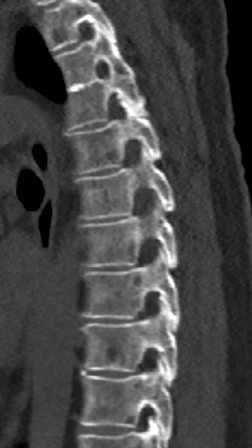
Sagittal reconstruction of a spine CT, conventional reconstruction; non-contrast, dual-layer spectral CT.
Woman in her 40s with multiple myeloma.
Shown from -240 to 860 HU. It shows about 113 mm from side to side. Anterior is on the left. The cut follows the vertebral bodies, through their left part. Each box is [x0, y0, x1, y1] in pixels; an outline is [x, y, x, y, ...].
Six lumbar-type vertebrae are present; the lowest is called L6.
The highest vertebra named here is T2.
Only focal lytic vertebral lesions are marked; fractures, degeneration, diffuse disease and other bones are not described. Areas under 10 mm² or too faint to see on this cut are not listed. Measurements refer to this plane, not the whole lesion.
Vertebrae in view: T2 to T11.
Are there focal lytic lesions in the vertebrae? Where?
- Focal lytic lesion, 8 mm, at [53, 26, 67, 42].
- Focal lytic lesion, 11 mm, seen as 2 separate areas, of which the first was measured, [88, 142, 102, 163] and [106, 151, 114, 159].
- Focal lytic lesion, 15 mm, at [105, 333, 128, 360].